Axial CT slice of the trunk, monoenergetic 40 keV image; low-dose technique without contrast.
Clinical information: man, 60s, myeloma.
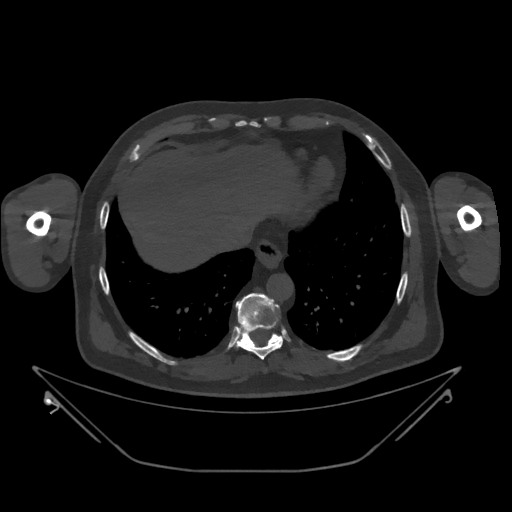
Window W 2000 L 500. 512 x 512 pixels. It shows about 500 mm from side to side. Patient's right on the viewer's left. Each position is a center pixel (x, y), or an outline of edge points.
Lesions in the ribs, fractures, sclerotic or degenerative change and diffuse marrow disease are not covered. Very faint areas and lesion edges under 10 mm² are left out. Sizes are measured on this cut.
Region: thoracic spine.
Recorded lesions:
No lytic lesion is recorded on this cut.